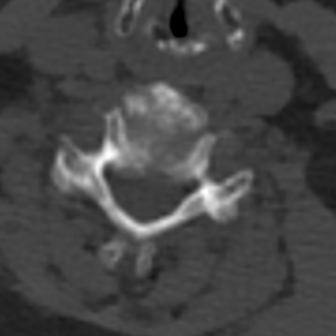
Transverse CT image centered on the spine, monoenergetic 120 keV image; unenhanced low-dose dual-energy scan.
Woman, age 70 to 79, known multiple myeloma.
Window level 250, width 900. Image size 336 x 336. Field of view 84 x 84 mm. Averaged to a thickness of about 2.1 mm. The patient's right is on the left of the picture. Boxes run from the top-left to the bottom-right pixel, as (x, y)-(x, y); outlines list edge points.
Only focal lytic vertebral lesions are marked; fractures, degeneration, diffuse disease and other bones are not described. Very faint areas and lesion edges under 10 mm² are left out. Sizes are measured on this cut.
Region: cervical spine.
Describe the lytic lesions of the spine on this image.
No lytic lesion is recorded on this cut.